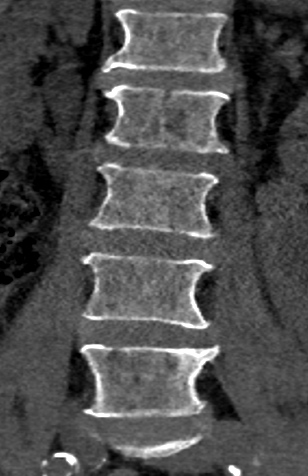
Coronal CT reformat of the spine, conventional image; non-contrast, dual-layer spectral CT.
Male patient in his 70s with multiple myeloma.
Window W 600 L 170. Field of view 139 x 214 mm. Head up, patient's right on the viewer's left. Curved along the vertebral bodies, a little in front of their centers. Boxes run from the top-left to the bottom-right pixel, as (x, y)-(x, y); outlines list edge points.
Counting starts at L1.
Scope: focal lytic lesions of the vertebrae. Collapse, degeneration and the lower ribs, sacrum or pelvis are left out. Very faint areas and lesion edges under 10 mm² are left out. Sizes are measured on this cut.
Vertebrae in view: L1 to L5.
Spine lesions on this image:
8 x 5 mm osteolytic lesion, at (106, 350)-(124, 360).
Summary: one osteolytic lesion.